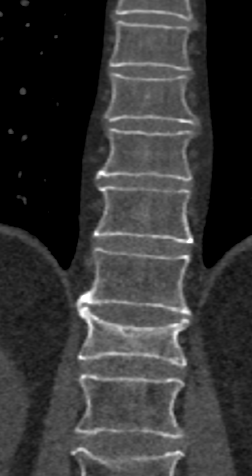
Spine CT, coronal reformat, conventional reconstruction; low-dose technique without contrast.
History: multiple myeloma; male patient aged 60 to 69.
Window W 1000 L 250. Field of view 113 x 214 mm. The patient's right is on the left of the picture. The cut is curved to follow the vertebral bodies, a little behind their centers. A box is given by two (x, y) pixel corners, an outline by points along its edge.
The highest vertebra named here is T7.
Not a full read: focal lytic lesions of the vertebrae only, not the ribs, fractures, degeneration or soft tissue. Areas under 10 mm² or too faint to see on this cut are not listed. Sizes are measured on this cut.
The image shows T7 to L3.
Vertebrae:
T7: (116, 0)-(190, 18); T8: (109, 21)-(190, 69); T9: (105, 73)-(196, 123); T10: (97, 130)-(192, 180); T11: (94, 187)-(192, 242); T12: (77, 247)-(188, 313); L1: (78, 307)-(188, 366); L2: (75, 374)-(183, 437); L3: (71, 448)-(182, 475)
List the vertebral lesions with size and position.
| Finding | Size | Location |
|---|---|---|
| focal lytic lesion | 0.9 x 0.5 cm | (92, 387)-(105, 405) |
| focal lytic lesion | partly visible, mean about -30 HU | (86, 466)-(112, 475) |